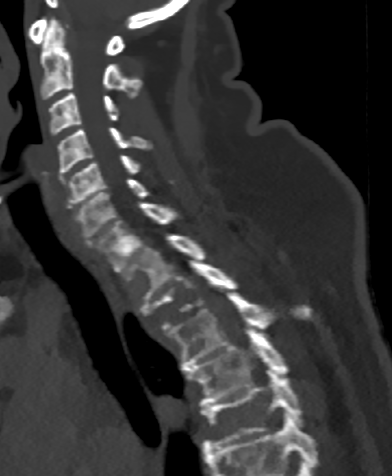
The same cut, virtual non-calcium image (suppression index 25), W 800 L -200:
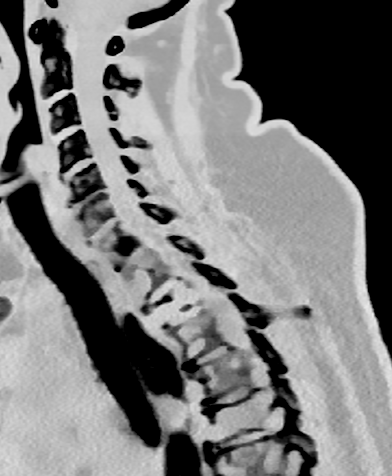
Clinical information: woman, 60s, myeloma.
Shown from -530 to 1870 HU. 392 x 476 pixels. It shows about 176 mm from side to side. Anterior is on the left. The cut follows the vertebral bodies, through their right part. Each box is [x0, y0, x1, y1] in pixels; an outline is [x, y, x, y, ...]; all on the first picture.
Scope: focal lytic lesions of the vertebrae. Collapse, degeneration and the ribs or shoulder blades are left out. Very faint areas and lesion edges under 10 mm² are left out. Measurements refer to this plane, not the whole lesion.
Top picture: sagittal CT reformat of the spine, monoenergetic 40 keV image; low-dose technique without contrast.
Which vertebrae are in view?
Levels shown: C1 to T6.
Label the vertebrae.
C1: [29, 19, 124, 55]; C2: [40, 20, 141, 97]; C3: [49, 94, 117, 133]; C4: [58, 127, 152, 172]; C5: [68, 156, 139, 207]; C6: [76, 179, 147, 236]; C7: [88, 203, 174, 271]; T1: [125, 235, 204, 309]; T2: [144, 262, 235, 328]; T3: [170, 294, 310, 370]; T4: [188, 331, 287, 406]; T5: [202, 372, 302, 444]; T6: [203, 414, 317, 475]
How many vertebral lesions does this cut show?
Nine osteolytic lesions.
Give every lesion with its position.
0.5 x 0.3 cm osteolytic lesion, at [47, 60, 53, 70].
1.2 x 1.0 cm osteolytic lesion, at [128, 268, 150, 294].
2.0 x 1.2 cm osteolytic lesion, outline [173, 282, 182, 282, 186, 288, 193, 291, 196, 299, 192, 302, 186, 302, 174, 313, 156, 314, 155, 310, 158, 307, 172, 301, 175, 292].
1.0 x 0.6 cm osteolytic lesion, in 2 parts (size of the first), [179, 326, 198, 340] and [188, 339, 204, 356].
1.0 x 0.5 cm osteolytic lesion, at [205, 366, 217, 387].
0.5 x 0.5 cm osteolytic lesion, at [231, 358, 241, 368].
3.4 x 1.4 cm osteolytic lesion, outline [259, 394, 269, 397, 269, 402, 265, 404, 267, 410, 260, 426, 240, 426, 220, 439, 206, 437, 207, 428, 218, 423, 216, 415, 219, 412, 249, 402].
Partly shown osteolytic lesion, at [218, 457, 245, 475].
1.1 x 0.6 cm osteolytic lesion, at [264, 447, 280, 467].